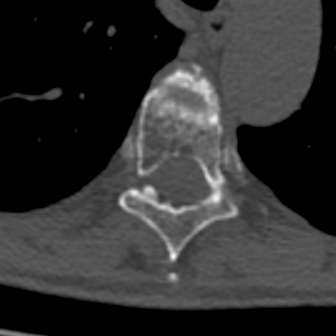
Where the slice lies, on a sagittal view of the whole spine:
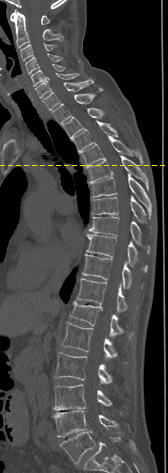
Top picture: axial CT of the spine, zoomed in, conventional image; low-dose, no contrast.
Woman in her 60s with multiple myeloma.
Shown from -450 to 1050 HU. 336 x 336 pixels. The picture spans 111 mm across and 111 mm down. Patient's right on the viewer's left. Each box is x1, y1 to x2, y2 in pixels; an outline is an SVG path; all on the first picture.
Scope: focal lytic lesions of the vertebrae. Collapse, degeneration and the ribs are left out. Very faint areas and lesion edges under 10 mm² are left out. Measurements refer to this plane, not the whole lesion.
The slice cuts parts of T4 and T5.
T5 lies at x1=120 y1=90 x2=237 y2=259.
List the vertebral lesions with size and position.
Lytic lesion, 15 x 5 mm, seen as 2 separate areas, of which the first was measured, outline M153 133L165 142L175 140L181 145H188L191 151L186 154L178 149L161 151L153 149L147 142Z and x1=142 y1=158 x2=155 y2=167; attenuation near -10 HU.